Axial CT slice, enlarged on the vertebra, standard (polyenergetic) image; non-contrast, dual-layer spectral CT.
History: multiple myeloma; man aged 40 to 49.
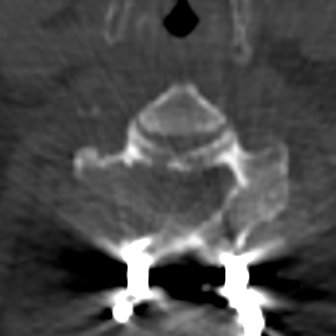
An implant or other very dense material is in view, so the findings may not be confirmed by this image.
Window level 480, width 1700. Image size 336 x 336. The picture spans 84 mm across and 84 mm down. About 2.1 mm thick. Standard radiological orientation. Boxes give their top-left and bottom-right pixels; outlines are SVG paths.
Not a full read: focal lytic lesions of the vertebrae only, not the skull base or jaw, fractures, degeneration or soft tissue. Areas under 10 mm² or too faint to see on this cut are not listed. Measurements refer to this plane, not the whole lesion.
Cervical spine.
Findings:
No lytic lesion is recorded on this cut.